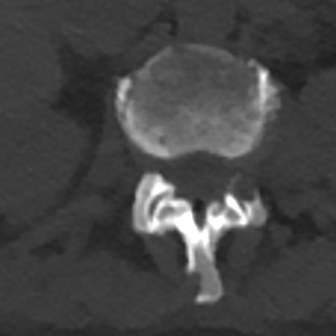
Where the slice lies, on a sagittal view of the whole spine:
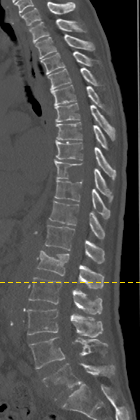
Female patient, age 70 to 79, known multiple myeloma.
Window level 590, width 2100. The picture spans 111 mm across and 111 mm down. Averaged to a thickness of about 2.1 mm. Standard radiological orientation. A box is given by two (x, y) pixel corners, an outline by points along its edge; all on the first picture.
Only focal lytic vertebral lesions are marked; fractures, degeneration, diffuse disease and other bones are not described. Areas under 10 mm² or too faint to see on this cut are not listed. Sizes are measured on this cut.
First image: axial CT of the spine, zoomed in, virtual monoenergetic reconstruction at 40 keV; low-dose, no contrast.
The slice cuts parts of L1 and L2.
L2 lies at (115, 44)-(276, 232).
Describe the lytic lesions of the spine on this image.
Osteolytic lesion, 5 x 3 mm, at (192, 275)-(200, 290).
Summary: one osteolytic lesion.